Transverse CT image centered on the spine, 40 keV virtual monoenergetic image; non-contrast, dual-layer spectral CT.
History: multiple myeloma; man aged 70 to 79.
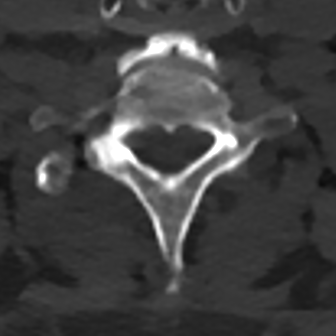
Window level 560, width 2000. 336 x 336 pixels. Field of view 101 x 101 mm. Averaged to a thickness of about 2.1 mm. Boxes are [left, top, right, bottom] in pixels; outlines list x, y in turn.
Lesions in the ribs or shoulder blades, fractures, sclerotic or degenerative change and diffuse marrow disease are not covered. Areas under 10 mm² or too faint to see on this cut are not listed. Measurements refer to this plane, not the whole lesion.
Cervical and thoracic spine.
Vertebra: [33, 40, 295, 269].
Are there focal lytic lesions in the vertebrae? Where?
| Label | Size on this cut | Position |
|---|---|---|
| focal lytic lesion | 7 x 4 mm | [130, 86, 152, 98] |
| focal lytic lesion | 9 x 4 mm | [150, 105, 180, 117] |